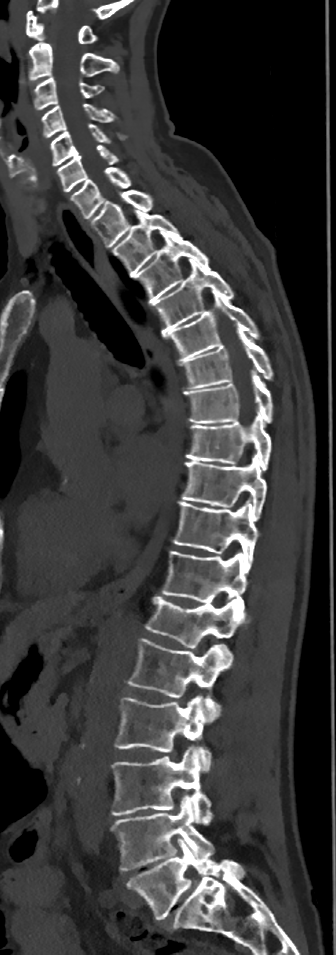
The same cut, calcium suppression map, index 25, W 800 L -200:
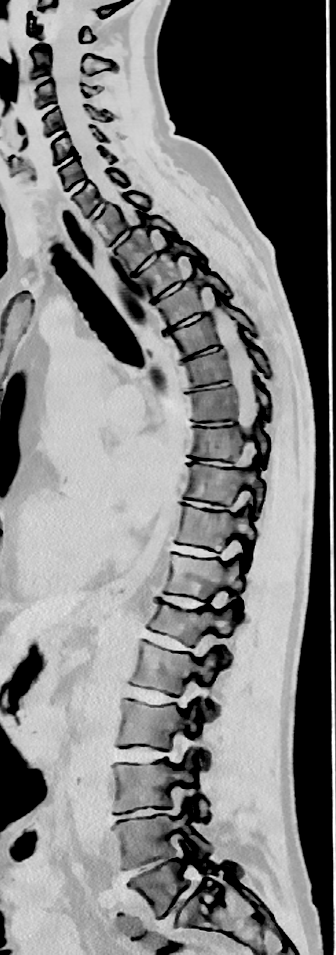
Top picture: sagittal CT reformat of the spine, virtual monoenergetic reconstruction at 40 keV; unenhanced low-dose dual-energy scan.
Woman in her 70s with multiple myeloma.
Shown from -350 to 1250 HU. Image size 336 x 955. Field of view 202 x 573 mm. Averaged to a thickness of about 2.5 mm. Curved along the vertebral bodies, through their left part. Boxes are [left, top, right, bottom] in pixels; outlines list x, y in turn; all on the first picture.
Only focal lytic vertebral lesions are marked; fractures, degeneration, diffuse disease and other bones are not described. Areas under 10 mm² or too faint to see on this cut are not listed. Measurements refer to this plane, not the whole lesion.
Levels shown: C1 to L5.
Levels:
C1: [26, 11, 96, 44]; C2: [29, 43, 119, 79]; C3: [35, 76, 104, 109]; C4: [42, 104, 115, 136]; C5: [50, 124, 123, 165]; C6: [57, 146, 117, 191]; C7: [70, 167, 130, 218]; T1: [91, 190, 152, 245]; T2: [113, 211, 178, 275]; T3: [133, 232, 208, 301]; T4: [153, 259, 233, 328]; T5: [162, 294, 259, 359]; T6: [180, 329, 273, 388]; T7: [185, 374, 272, 422]; T8: [187, 412, 270, 469]; T9: [183, 456, 266, 519]; T10: [174, 503, 258, 571]; T11: [161, 552, 247, 612]; T12: [146, 597, 244, 647]; L1: [128, 639, 233, 722]; L2: [115, 696, 210, 770]; L3: [112, 745, 211, 823]; L4: [112, 795, 214, 869]; L5: [127, 842, 242, 918]
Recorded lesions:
Osteolytic lesion, 6 mm, at [41, 85, 49, 90]. Osteolytic lesion, 7 mm, at [58, 139, 67, 149]. Osteolytic lesion, 5 mm, at [86, 184, 93, 191]. 12 mm osteolytic lesion, at [96, 222, 110, 237]. Osteolytic lesion, 7 mm, at [133, 253, 142, 261]. Osteolytic lesion, 7 mm, at [136, 231, 145, 240]. Osteolytic lesion, 7 mm, at [154, 272, 161, 282]. 6 mm osteolytic lesion, at [194, 325, 200, 334]. 7 mm osteolytic lesion, at [197, 483, 203, 492]. Osteolytic lesion, 10 mm, at [220, 514, 226, 529]. Osteolytic lesion, 14 mm, at [172, 556, 185, 579]. 17 mm osteolytic lesion, at [145, 654, 158, 680]. 6 mm osteolytic lesion, at [128, 726, 134, 734]. 11 mm osteolytic lesion, at [165, 878, 175, 893].
Summary: 14 osteolytic lesions. The largest measures 17 mm.